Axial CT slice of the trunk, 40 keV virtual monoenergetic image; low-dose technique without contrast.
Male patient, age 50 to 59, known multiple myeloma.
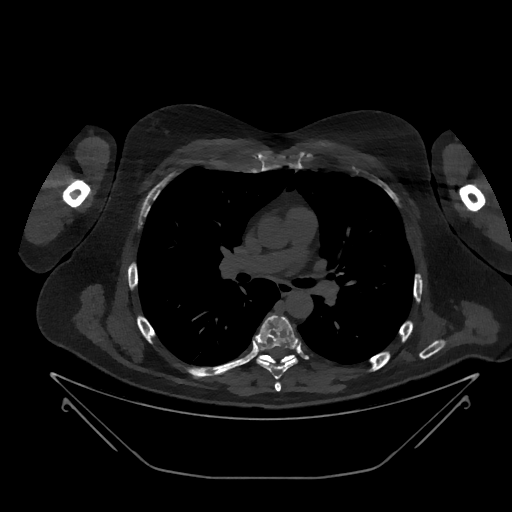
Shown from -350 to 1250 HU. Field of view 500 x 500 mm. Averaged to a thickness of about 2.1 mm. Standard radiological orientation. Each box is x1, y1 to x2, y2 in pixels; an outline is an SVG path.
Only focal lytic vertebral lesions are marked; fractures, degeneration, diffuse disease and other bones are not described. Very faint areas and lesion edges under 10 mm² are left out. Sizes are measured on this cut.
The slice lies in the thoracic spine.
The vertebra's cross-section is at x1=256 y1=315 x2=297 y2=378.
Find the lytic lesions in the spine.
[{"label": "focal osteolytic lesion", "size": "8 x 7 mm", "location": "in 2 parts (size of the first), x1=267 y1=337 x2=273 y2=344 and x1=262 y1=344 x2=265 y2=346"},
{"label": "focal osteolytic lesion", "size": "8 x 6 mm", "location": "x1=269 y1=323 x2=275 y2=328"},
{"label": "focal osteolytic lesion", "size": "13 x 9 mm", "location": "in 2 parts (size of the first), x1=280 y1=329 x2=291 y2=338 and x1=270 y1=330 x2=276 y2=337"},
{"label": "focal osteolytic lesion", "size": "8 x 4 mm", "location": "x1=282 y1=343 x2=289 y2=346"}]